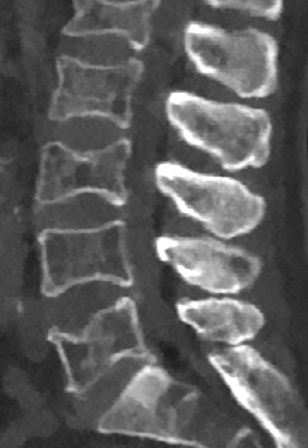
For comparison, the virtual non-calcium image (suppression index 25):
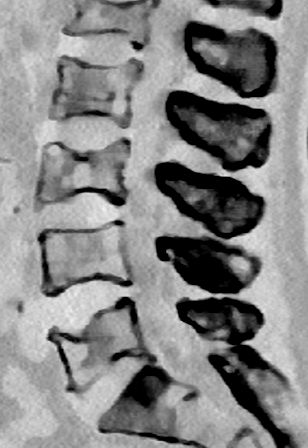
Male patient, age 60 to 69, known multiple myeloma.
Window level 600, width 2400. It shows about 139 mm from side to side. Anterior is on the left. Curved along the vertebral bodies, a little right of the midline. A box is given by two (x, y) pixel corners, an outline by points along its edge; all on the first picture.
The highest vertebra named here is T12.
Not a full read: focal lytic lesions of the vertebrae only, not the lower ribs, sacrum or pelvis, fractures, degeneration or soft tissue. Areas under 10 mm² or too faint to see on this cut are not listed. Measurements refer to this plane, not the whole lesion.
First image: sagittal CT reformat of the spine, 40 keV virtual monoenergetic image; low-dose technique without contrast.
Levels shown: T12 to L5.
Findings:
1.4 x 1.2 cm osteolytic lesion, outline (92, 2) (101, 5) (97, 16) (100, 19) (109, 20) (110, 23) (108, 27) (95, 27) (90, 29) (81, 24) (85, 15) (90, 10).
0.8 x 0.4 cm osteolytic lesion, at (211, 46)-(225, 58).
2.0 x 1.0 cm osteolytic lesion, in 2 parts (size of the first), outline (111, 73) (115, 73) (120, 77) (127, 76) (129, 78) (127, 84) (121, 91) (121, 96) (125, 101) (125, 108) (121, 116) (111, 109) (113, 101) (120, 94) (117, 89) (118, 86) (107, 79) (107, 76) and (64, 68)-(80, 86).
2.4 x 1.1 cm osteolytic lesion, in 2 parts (size of the first), (61, 164)-(112, 187) and (48, 145)-(62, 167).
2.3 x 1.2 cm osteolytic lesion, in 3 parts (size of the first), (99, 228)-(127, 277), (46, 235)-(69, 272) and (72, 251)-(82, 258).
1.9 x 1.3 cm osteolytic lesion, in 2 parts (size of the first), (103, 313)-(136, 350) and (61, 341)-(87, 384).